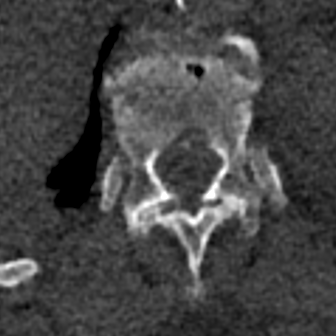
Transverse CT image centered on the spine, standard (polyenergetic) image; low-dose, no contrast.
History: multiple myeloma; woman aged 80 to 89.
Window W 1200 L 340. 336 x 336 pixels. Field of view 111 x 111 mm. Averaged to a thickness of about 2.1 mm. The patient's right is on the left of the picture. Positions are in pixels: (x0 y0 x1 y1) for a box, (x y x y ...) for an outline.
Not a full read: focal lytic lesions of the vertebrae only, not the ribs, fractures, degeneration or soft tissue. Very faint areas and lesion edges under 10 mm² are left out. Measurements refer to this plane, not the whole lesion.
The slice lies in the thoracic spine.
Vertebra: (105 39 259 235).
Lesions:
No lytic lesion was outlined on this cut.